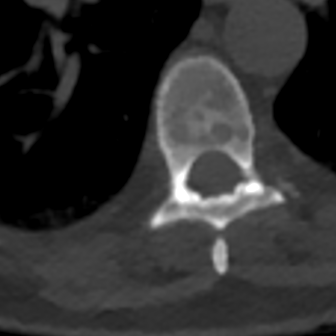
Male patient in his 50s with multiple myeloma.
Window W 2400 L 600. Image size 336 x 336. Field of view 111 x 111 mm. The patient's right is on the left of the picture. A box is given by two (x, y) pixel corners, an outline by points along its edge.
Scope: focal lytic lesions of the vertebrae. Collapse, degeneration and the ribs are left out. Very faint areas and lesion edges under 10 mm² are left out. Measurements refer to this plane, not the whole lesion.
Transverse CT image centered on the spine, 40 keV virtual monoenergetic image; non-contrast, dual-layer spectral CT.
Region: thoracic spine.
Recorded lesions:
Osteolytic lesion, 7 by 5 mm, at (212, 124)-(230, 141).
Osteolytic lesion, 4 by 4 mm, at (237, 130)-(248, 141).